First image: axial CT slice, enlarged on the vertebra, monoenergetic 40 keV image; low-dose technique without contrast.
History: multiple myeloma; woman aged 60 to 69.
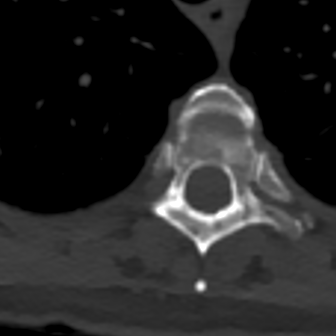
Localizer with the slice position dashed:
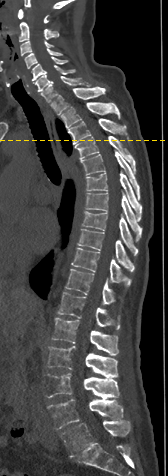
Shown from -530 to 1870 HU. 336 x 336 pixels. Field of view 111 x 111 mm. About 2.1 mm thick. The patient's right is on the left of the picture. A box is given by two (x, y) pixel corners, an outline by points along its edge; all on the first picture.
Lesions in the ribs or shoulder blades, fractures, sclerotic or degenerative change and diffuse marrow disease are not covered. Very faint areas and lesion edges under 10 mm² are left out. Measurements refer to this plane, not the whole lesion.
The slice cuts parts of T3 and T4.
Lesions:
No focal lytic lesion is marked on this image.